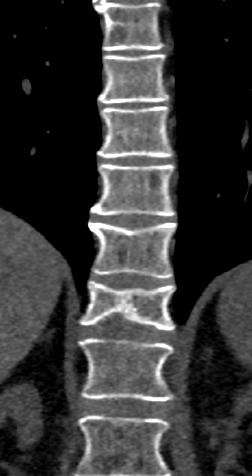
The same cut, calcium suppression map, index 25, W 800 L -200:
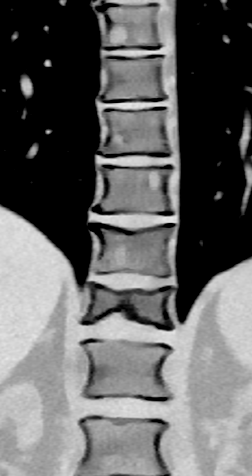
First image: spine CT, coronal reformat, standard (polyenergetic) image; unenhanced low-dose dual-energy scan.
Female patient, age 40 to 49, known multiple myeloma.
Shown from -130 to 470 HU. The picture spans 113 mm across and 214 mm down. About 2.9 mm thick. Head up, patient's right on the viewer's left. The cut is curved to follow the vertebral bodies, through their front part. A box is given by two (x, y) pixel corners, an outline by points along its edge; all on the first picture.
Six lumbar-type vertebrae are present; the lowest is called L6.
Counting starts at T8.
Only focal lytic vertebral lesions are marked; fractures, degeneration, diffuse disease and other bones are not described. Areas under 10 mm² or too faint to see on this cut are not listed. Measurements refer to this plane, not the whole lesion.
Vertebrae in view: T8 to L3.
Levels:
T8: (95, 4)-(161, 49); T9: (99, 55)-(168, 103); T10: (97, 107)-(172, 156); T11: (91, 165)-(174, 214); T12: (88, 222)-(174, 277); L1: (80, 283)-(174, 329); L2: (79, 339)-(172, 400); L3: (75, 415)-(170, 475)
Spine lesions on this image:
8 by 7 mm focal lytic lesion, at (110, 27)-(124, 42). Focal lytic lesion, 8 by 4 mm, at (149, 172)-(158, 188). Focal lytic lesion, 7 by 3 mm, at (117, 249)-(124, 264).
Total: three focal lytic lesions.